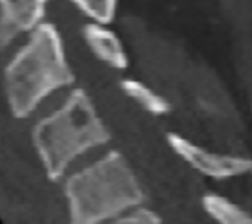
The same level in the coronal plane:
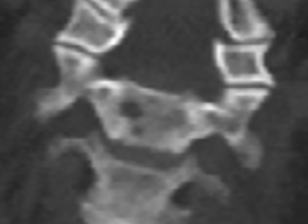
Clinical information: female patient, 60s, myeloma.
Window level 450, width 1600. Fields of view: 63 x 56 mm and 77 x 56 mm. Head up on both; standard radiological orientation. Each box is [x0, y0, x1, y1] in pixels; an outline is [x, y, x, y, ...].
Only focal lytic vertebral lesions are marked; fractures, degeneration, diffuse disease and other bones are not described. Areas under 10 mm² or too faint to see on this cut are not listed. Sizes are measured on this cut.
Sagittal and coronal CT close-ups of one vertebra, standard (polyenergetic) image; non-contrast, dual-layer spectral CT.
Region: cervical spine.
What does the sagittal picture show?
6 mm lytic lesion, outline [74, 107, 84, 111, 89, 119, 79, 129, 71, 121].
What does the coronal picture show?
6 mm lytic lesion, outline [125, 98, 140, 107, 141, 115, 135, 121, 129, 119, 120, 106].
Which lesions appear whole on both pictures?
The lesion at [71, 107, 89, 129] (sagittal) is the one at [120, 98, 141, 121] (coronal): 5 mm front to back, 5 mm side to side, 6 mm tall.